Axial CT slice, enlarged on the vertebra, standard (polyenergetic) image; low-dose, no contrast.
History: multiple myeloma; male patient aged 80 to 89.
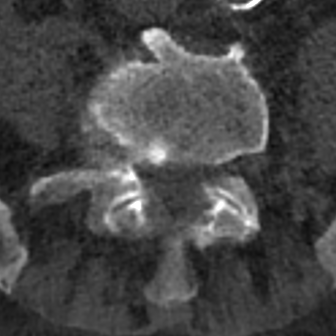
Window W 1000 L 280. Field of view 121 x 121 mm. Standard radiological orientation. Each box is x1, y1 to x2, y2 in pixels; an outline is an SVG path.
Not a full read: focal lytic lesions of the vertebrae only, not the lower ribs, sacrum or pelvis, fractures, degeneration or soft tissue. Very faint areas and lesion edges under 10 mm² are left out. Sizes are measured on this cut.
The slice lies in the lumbar spine.
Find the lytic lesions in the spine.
No focal lytic lesion is marked on this image.